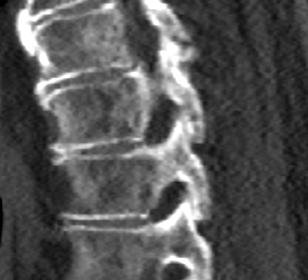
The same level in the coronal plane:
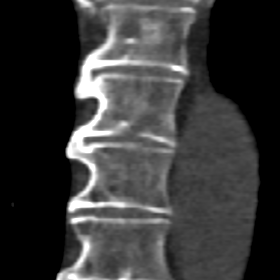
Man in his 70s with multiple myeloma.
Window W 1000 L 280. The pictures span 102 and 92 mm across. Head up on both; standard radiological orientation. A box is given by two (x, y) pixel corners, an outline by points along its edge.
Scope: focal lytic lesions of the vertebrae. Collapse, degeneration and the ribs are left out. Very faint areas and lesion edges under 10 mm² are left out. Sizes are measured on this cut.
Two enlarged CT reformats of a vertebra, sagittal then coronal, conventional image; low-dose, no contrast.
Thoracic spine.
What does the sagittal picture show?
Partly shown osteolytic lesion, at (34, 0)-(51, 8). 8 x 5 mm osteolytic lesion, at (52, 22)-(71, 42). Osteolytic lesion, 16 x 8 mm, in 2 parts (size of the first), outline (97, 90) (109, 95) (113, 101) (108, 113) (110, 130) (102, 132) (97, 137) (86, 137) (84, 135) (87, 127) (102, 114) (102, 103) (96, 94) and (73, 91)-(95, 111); mean about 30 HU. Osteolytic lesion, 15 x 10 mm, outline (91, 162) (105, 165) (110, 177) (117, 176) (123, 180) (125, 192) (122, 196) (106, 202) (102, 201) (99, 189) (108, 176) (104, 174) (89, 176) (87, 167); mean about 40 HU. 5 x 4 mm osteolytic lesion, at (139, 185)-(151, 201). Partly shown osteolytic lesion, at (105, 253)-(122, 279). Osteolytic lesion, partly shown, at (140, 260)-(157, 279).
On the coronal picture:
7 x 6 mm osteolytic lesion, at (119, 20)-(138, 37). Osteolytic lesion, 10 x 4 mm, at (170, 26)-(183, 57). 9 x 6 mm osteolytic lesion, in 2 parts (size of the first), (148, 84)-(173, 104) and (131, 115)-(159, 130). 5 x 4 mm osteolytic lesion, at (89, 190)-(103, 201). 8 x 7 mm osteolytic lesion, at (100, 255)-(123, 277).